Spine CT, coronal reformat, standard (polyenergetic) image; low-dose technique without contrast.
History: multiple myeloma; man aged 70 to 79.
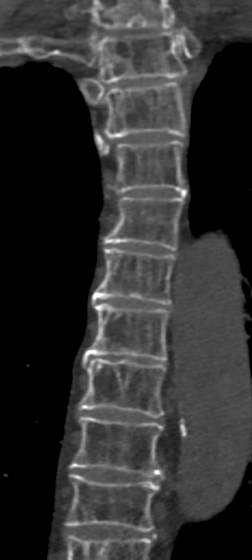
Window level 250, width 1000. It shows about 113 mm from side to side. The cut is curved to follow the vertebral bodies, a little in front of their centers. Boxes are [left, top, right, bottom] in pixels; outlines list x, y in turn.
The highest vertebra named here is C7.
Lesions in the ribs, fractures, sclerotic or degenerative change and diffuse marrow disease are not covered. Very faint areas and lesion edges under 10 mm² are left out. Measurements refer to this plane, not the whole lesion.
Levels shown: C7 to T10.
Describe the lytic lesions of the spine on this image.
7 x 4 mm focal osteolytic lesion, at [98, 10, 110, 23]. Focal osteolytic lesion, partly shown, at [101, 0, 117, 6]. 5 x 5 mm focal osteolytic lesion, at [113, 63, 123, 74]. Focal osteolytic lesion, 16 x 13 mm, at [116, 40, 149, 68]. 8 x 4 mm focal osteolytic lesion, at [167, 55, 178, 69]. Focal osteolytic lesion, 14 x 9 mm, at [126, 97, 147, 125]. 14 x 6 mm focal osteolytic lesion, at [123, 151, 136, 182]. Focal osteolytic lesion, 16 x 5 mm, at [164, 149, 175, 184]. 14 x 10 mm focal osteolytic lesion, in 3 parts (size of the first), outline [138, 213, 141, 216, 141, 220, 151, 226, 148, 234, 138, 237, 123, 235, 124, 231, 132, 226], [146, 202, 175, 219] and [157, 225, 167, 238]. 12 x 6 mm focal osteolytic lesion, in 2 parts (size of the first), [153, 265, 165, 291] and [129, 258, 136, 272]. Focal osteolytic lesion, 14 x 9 mm, in 2 parts (size of the first), [105, 317, 125, 343] and [153, 334, 160, 351]. Focal osteolytic lesion, 15 x 12 mm, in 2 parts (size of the first), [94, 371, 119, 401] and [129, 372, 149, 408]. 19 x 13 mm focal osteolytic lesion, in 2 parts (size of the first), [86, 422, 115, 461] and [131, 435, 149, 469]. Focal osteolytic lesion, 17 x 12 mm, in 3 parts (size of the first), outline [138, 488, 145, 493, 145, 498, 143, 503, 139, 506, 143, 514, 138, 523, 135, 524, 125, 517, 116, 516, 116, 506, 124, 505, 130, 508, 135, 507, 135, 499, 139, 493], [77, 484, 93, 520] and [94, 502, 113, 519]. Partly shown focal osteolytic lesion, at [74, 547, 82, 559]. Partly shown focal osteolytic lesion, at [113, 550, 127, 559].
Total: 16 focal osteolytic lesions.